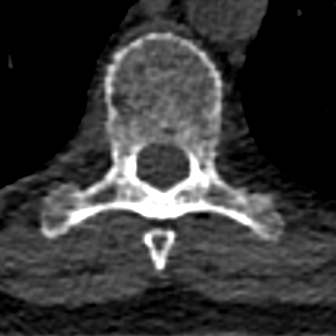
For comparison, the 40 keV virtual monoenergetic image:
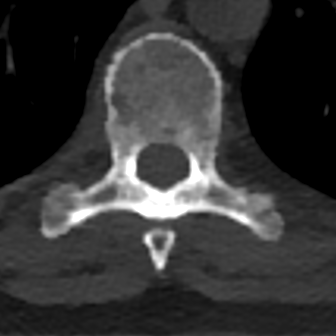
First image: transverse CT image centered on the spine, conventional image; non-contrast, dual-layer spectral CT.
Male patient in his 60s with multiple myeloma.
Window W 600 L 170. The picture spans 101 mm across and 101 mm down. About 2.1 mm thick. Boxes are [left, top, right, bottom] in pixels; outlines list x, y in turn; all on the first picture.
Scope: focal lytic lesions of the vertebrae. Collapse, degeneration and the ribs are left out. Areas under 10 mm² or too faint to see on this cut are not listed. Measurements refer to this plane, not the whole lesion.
The slice lies in the thoracic spine.
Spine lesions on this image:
Osteolytic lesion, 6 x 4 mm, at [111, 93, 126, 113].
Summary: one osteolytic lesion.